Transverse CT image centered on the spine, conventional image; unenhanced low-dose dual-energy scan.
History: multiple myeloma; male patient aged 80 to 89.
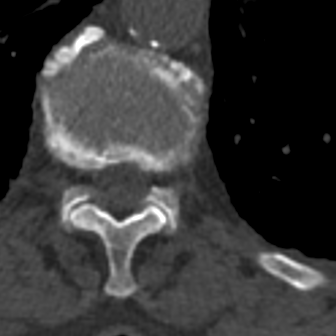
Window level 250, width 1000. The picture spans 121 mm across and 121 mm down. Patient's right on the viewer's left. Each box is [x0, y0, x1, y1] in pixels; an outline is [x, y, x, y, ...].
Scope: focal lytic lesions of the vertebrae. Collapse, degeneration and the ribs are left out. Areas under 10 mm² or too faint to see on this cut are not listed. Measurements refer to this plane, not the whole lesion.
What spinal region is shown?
The slice lies in the thoracic spine.
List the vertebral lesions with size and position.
No focal lytic lesion is marked on this image.